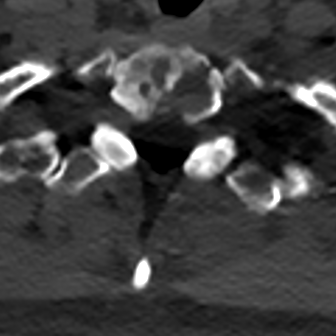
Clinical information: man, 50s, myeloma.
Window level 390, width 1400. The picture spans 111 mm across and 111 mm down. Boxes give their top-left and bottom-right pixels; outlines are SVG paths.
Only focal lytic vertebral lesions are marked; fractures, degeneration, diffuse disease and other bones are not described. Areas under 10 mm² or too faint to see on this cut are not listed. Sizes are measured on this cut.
Axial CT of the spine, zoomed in, virtual monoenergetic reconstruction at 40 keV; low-dose technique without contrast.
Region: thoracic spine.
Levels in the slice: T1 and T2.
Lesions:
[{"label": "focal osteolytic lesion", "size": "4 x 3 mm", "location": "x1=139 y1=84 x2=148 y2=96"},
{"label": "focal osteolytic lesion", "size": "20 x 13 mm", "location": "seen as 2 separate areas, of which the first was measured, x1=164 y1=63 x2=211 y2=118 and x1=150 y1=59 x2=169 y2=87"},
{"label": "focal osteolytic lesion", "size": "6 x 4 mm", "location": "x1=243 y1=174 x2=259 y2=187"}]